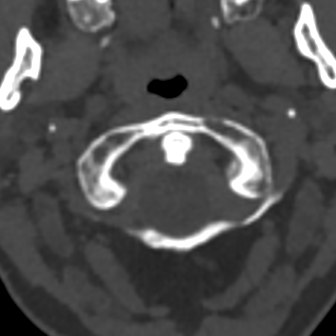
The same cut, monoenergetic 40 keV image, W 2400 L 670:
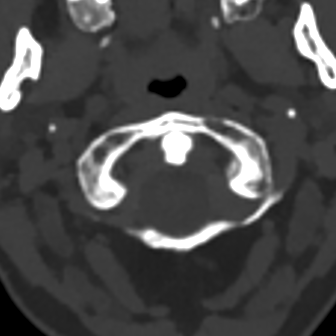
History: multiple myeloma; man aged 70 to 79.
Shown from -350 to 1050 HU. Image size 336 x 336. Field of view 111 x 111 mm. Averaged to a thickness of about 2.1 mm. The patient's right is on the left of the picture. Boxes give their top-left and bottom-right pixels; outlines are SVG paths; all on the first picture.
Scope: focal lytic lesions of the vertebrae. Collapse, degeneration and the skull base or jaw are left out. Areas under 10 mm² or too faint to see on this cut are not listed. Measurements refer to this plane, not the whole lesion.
Top picture: transverse CT image centered on the spine, standard (polyenergetic) image; non-contrast, dual-layer spectral CT.
The slice cuts parts of C1 and C2.
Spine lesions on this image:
No lytic lesion was outlined on this cut.